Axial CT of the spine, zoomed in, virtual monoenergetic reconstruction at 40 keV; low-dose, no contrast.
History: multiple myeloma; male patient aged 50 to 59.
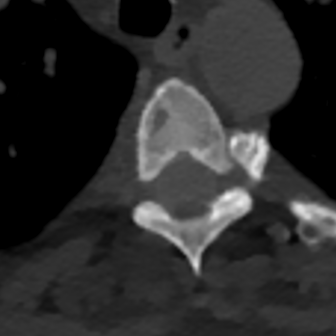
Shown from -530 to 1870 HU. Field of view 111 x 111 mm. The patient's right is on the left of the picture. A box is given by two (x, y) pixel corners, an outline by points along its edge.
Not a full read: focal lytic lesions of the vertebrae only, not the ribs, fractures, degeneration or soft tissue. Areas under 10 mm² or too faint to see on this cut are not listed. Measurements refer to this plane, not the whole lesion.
Thoracic spine.
This is T4.
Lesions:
8 x 4 mm focal lytic lesion, at (154, 110)-(168, 131).
Total: one focal lytic lesion.